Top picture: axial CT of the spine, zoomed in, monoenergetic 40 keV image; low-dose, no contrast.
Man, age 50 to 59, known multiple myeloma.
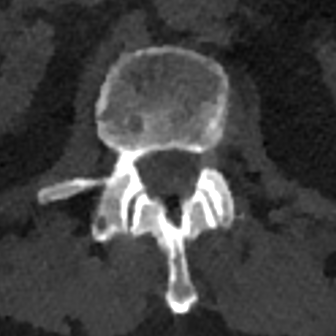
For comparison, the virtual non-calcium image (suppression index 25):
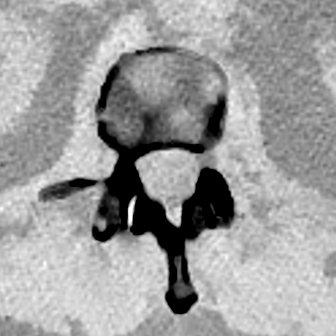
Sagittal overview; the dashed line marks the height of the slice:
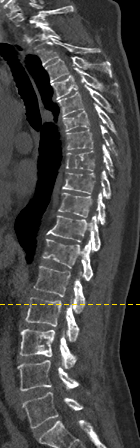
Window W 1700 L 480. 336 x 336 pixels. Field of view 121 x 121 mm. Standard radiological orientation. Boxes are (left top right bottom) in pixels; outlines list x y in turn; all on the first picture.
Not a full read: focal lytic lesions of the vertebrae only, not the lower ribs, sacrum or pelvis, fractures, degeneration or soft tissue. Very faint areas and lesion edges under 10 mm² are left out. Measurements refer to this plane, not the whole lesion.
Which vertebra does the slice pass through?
Levels in the slice: L1 and L2.
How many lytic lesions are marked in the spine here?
Two focal osteolytic lesions.
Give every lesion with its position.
8 x 6 mm focal osteolytic lesion, at (103 102 123 120).
6 x 4 mm focal osteolytic lesion, at (130 115 140 130).